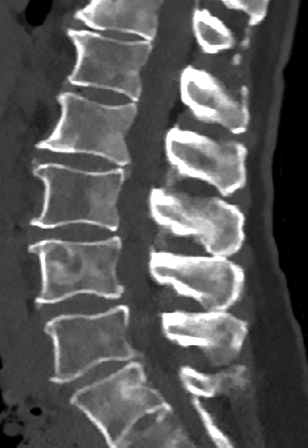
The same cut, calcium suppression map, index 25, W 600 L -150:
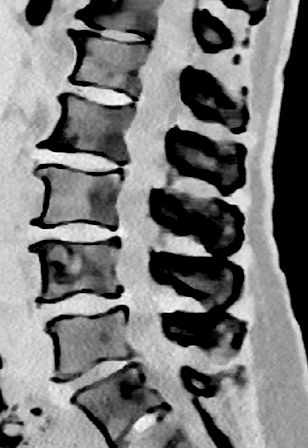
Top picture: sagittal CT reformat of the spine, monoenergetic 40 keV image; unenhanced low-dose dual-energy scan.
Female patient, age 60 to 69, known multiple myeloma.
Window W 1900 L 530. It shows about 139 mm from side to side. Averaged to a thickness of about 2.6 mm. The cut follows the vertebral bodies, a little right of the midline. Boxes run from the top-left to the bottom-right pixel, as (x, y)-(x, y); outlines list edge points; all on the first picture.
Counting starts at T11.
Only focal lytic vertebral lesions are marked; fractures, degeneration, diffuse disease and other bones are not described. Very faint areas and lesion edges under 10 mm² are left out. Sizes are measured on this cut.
Vertebrae in view: T11 to L5.
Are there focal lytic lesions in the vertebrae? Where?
Focal osteolytic lesion, 5 mm, at (71, 261)-(79, 269).
In all, one focal osteolytic lesion on this image.